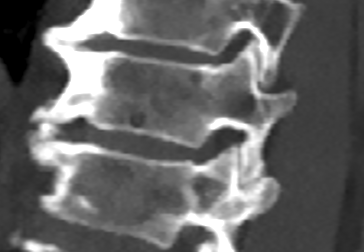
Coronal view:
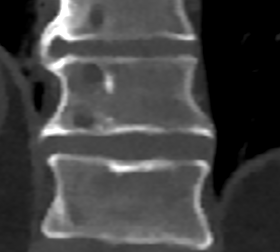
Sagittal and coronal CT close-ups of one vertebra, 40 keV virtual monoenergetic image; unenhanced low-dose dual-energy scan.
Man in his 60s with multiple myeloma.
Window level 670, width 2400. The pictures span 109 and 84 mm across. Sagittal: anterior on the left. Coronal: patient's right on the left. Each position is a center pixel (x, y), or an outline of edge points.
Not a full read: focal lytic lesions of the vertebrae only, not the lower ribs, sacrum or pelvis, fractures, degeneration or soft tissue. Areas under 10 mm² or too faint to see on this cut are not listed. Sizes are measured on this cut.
The pictures show the thoracic and lumbar spine.
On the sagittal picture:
- Osteolytic lesion, 0.5 x 0.5 cm, at center (137, 119).
- Osteolytic lesion, 0.5 x 0.2 cm, at center (159, 107).
- Osteolytic lesion, 1.4 x 0.8 cm, at center (159, 202).
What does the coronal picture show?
- Osteolytic lesion, 0.5 x 0.4 cm, at center (96, 17).
- Osteolytic lesion, 0.6 x 0.5 cm, at center (83, 119).
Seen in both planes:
The lesion at center (137, 119) (sagittal) is the one at center (83, 119) (coronal): 5 mm front to back, 6 mm side to side, 5 mm tall.